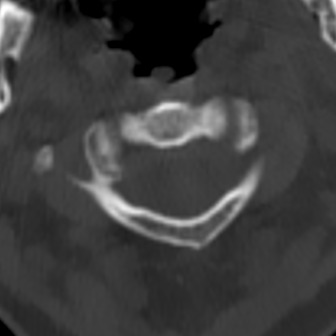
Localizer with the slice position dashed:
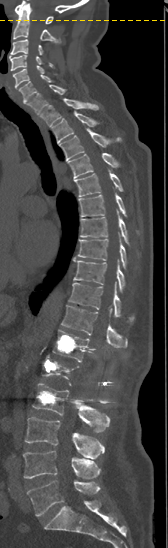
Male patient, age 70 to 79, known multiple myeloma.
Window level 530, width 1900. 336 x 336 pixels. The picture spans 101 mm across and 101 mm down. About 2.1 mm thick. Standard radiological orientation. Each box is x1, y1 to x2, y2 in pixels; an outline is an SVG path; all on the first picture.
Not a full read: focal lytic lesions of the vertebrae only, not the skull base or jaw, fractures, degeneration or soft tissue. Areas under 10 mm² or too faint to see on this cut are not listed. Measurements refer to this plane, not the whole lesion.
First image: transverse CT image centered on the spine, virtual monoenergetic reconstruction at 80 keV; low-dose technique without contrast.
The slice cuts parts of C1 and C2.
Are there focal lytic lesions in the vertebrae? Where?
No lytic lesion is recorded on this cut.